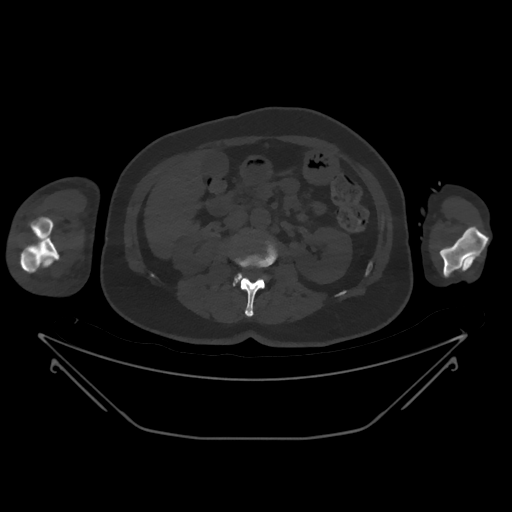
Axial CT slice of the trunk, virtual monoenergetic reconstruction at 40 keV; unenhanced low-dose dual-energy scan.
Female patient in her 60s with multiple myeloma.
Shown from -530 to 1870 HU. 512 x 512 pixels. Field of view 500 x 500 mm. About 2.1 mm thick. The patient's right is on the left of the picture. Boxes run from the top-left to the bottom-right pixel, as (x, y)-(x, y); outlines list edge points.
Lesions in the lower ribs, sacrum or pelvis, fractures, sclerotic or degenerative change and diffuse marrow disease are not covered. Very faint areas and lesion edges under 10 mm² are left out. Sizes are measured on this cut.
Lumbar spine.
The slice cuts parts of L2 and L3.
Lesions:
No lytic lesion is recorded on this cut.